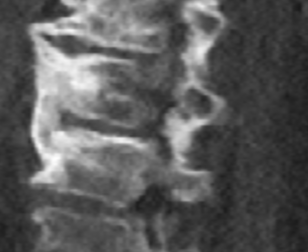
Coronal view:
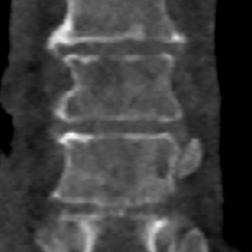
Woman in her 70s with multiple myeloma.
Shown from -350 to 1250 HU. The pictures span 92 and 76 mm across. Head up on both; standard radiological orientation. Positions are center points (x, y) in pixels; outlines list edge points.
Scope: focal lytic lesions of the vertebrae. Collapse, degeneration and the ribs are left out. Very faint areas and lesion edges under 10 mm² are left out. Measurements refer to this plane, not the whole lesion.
Spine CT, one level in sagittal and coronal reformats, conventional reconstruction; low-dose technique without contrast.
Region: thoracic spine.
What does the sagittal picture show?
- Focal osteolytic lesion, 8 x 4 mm, at center (118, 111).
- Focal osteolytic lesion, partly visible, at center (96, 246).
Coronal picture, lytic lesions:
- Focal osteolytic lesion, 13 x 10 mm, at center (105, 75).
- Focal osteolytic lesion, 8 x 3 mm, at center (161, 164).